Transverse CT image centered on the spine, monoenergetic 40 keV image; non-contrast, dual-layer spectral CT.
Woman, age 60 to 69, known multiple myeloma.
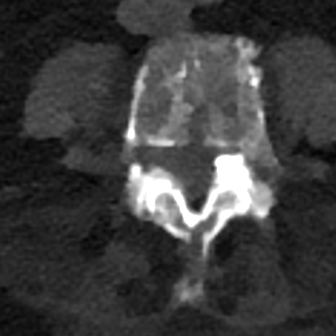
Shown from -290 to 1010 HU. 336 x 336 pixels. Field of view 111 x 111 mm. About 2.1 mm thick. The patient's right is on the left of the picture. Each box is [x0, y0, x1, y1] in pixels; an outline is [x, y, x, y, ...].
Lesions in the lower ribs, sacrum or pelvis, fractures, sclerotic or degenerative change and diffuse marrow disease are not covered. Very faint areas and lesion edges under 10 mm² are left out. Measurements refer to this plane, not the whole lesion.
Lumbar spine.
Vertebra: [126, 40, 279, 300].
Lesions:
- 22 x 11 mm focal lytic lesion, at [137, 69, 171, 134].
- 16 x 9 mm focal lytic lesion, in 3 parts (size of the first), [206, 55, 235, 102], [186, 103, 208, 144] and [221, 100, 237, 117].